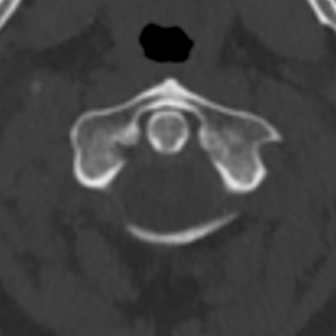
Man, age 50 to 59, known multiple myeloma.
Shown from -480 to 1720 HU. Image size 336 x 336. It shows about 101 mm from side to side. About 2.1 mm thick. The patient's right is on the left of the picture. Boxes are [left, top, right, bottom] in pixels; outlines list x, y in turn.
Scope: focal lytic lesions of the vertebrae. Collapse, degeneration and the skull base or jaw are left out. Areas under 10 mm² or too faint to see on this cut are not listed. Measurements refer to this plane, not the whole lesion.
Axial CT of the spine, zoomed in, conventional image; low-dose, no contrast.
Levels in the slice: C1 and C2.
Vertebra: [70, 79, 281, 244].
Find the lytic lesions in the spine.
No focal lytic lesion is marked on this image.